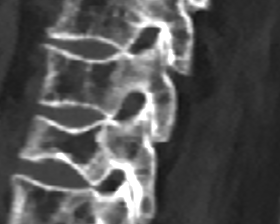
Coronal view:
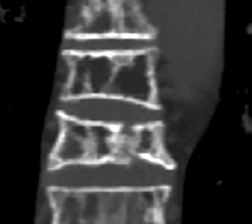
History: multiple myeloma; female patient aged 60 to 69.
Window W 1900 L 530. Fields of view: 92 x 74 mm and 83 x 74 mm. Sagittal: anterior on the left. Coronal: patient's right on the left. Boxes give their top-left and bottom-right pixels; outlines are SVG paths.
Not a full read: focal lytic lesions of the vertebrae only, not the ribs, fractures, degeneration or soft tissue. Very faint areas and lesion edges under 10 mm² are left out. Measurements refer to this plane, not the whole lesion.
Two enlarged CT reformats of a vertebra, sagittal then coronal, virtual monoenergetic reconstruction at 40 keV; low-dose, no contrast.
The pictures show the thoracic spine.
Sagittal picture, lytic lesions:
- Lytic lesion, partly visible, at x1=73 y1=0 x2=127 y2=35.
- Lytic lesion, 25 by 14 mm, at x1=48 y1=57 x2=115 y2=102.
- Lytic lesion, 18 by 12 mm, at x1=42 y1=128 x2=97 y2=163.
- Lytic lesion, 5 by 4 mm, at x1=125 y1=142 x2=136 y2=157.
- Lytic lesion, partly visible, at x1=30 y1=186 x2=62 y2=223.
- Lytic lesion, partly visible, at x1=74 y1=204 x2=91 y2=223.
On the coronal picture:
- Lytic lesion, 10 by 6 mm, at x1=86 y1=10 x2=111 y2=32.
- Lytic lesion, 15 by 12 mm, seen as 2 separate areas, of which the first was measured, x1=112 y1=55 x2=149 y2=99 and x1=71 y1=57 x2=111 y2=92.
- Lytic lesion, 10 by 5 mm, seen as 4 separate areas, of which the first was measured, x1=92 y1=126 x2=108 y2=152, x1=62 y1=139 x2=79 y2=158, x1=139 y1=130 x2=149 y2=149 and x1=69 y1=123 x2=87 y2=136.
- Lytic lesion, partly visible, at x1=62 y1=193 x2=96 y2=223.